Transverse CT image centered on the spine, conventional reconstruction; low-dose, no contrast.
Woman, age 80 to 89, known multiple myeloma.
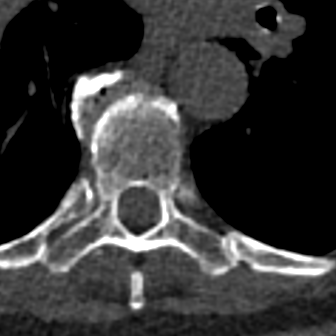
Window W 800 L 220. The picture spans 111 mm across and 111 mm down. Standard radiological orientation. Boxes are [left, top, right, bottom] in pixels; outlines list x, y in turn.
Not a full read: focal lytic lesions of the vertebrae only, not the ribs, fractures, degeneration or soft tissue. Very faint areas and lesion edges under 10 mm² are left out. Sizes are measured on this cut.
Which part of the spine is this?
The slice lies in the thoracic spine.
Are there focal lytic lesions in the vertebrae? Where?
No lytic lesion is recorded on this cut.